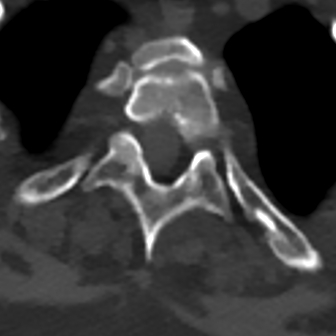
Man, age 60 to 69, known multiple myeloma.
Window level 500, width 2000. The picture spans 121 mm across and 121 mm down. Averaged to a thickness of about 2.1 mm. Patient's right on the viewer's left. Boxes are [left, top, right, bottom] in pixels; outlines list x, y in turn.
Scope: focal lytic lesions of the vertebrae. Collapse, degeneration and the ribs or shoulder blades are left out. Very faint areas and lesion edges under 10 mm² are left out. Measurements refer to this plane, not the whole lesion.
Axial CT slice, enlarged on the vertebra, monoenergetic 40 keV image; low-dose, no contrast.
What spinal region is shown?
Thoracic spine.
Levels in the slice: T1, T2 and T3.
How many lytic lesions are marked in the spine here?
No lytic lesion was outlined on this cut.